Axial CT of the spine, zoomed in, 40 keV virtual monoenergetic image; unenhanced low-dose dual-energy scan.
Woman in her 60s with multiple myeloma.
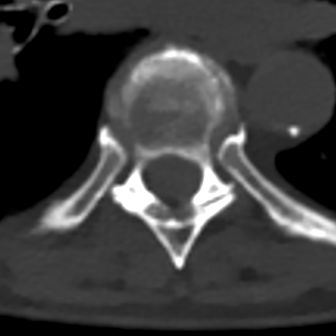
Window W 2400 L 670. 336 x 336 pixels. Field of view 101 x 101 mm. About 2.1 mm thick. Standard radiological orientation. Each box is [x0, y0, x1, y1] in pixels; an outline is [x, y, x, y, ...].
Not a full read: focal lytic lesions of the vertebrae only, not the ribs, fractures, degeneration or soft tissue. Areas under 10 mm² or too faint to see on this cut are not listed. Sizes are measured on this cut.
The slice lies in the thoracic spine.
Levels in the slice: T7 and T8.
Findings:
No lytic lesion was outlined on this cut.